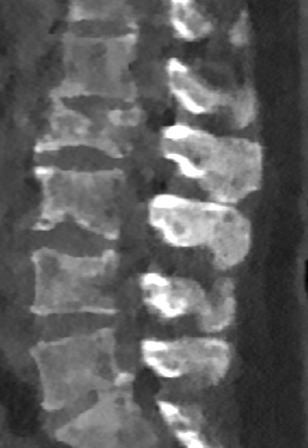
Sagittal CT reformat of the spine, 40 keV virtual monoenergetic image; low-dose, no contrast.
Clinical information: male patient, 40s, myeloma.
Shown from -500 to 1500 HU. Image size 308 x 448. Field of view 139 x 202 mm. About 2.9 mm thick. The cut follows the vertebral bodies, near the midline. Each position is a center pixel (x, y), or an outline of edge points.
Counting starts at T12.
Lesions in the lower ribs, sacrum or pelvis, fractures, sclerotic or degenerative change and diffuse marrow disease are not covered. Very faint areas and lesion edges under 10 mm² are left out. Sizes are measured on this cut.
The image shows T12 to L5.
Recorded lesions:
0.8 x 0.5 cm focal lytic lesion, at center (69, 69). Focal lytic lesion, 1.1 x 0.8 cm, at center (49, 265). 0.8 x 0.5 cm focal lytic lesion, at center (104, 289). 0.5 x 0.4 cm focal lytic lesion, at center (45, 356). Focal lytic lesion, 1.0 x 0.7 cm, at center (102, 363).
Summary: five focal lytic lesions. Largest: 1.1 x 0.8 cm.